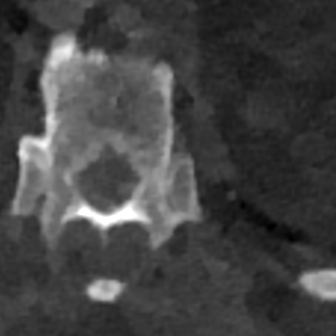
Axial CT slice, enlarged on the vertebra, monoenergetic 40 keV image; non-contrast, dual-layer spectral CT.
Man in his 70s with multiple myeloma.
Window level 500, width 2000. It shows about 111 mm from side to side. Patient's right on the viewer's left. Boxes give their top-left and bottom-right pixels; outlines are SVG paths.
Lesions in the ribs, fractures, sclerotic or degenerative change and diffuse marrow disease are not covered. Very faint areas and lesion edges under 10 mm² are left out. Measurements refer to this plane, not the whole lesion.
The slice lies in the thoracic spine.
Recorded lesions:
- 19 mm osteolytic lesion, outline M130 88L138 93L136 98L128 100V117L122 122L121 128L111 125H94L91 122L88 109L92 110L94 117L102 114H120L122 112L117 106V98L128 100L127 91Z.